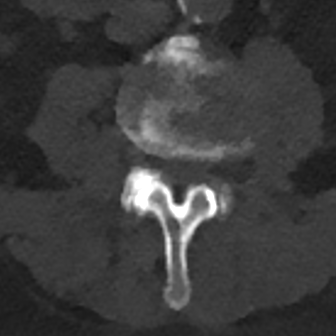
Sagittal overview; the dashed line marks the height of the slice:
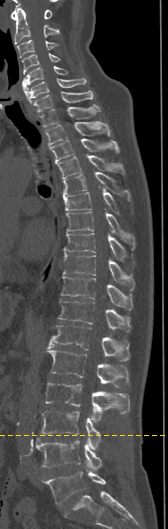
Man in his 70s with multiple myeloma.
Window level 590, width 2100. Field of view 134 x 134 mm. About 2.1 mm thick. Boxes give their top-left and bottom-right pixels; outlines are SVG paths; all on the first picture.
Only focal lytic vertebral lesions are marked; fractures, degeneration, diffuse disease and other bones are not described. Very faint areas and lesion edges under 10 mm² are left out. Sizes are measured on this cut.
Top picture: transverse CT image centered on the spine, 40 keV virtual monoenergetic image; low-dose, no contrast.
The slice cuts parts of L3 and L4.
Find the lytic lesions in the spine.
- 15 x 10 mm focal lytic lesion, at x1=146 y1=62 x2=171 y2=99.